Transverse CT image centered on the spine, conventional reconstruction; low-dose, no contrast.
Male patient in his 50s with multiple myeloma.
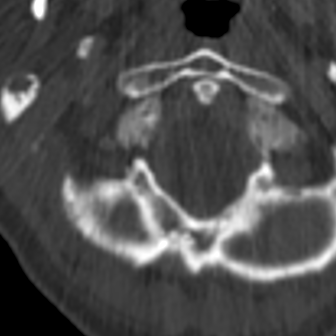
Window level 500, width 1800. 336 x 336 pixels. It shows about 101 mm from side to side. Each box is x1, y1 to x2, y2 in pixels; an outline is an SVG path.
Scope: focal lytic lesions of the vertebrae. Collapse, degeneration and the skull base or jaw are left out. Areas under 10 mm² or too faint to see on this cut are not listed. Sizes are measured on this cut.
Levels in the slice: C1 and C2.
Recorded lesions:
No lytic lesion was outlined on this cut.